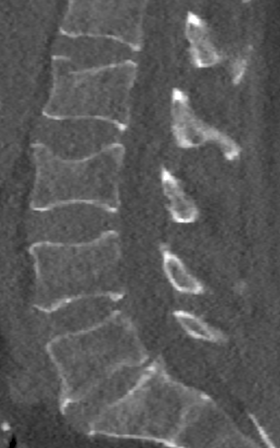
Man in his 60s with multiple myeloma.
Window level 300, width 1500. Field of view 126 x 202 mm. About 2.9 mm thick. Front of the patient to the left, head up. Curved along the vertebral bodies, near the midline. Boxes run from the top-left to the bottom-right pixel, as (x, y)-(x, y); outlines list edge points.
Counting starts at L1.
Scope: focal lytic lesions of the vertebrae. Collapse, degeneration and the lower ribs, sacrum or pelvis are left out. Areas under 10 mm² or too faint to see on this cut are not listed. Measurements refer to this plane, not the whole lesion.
Sagittal CT reformat of the spine, conventional image; low-dose technique without contrast.
Levels shown: L1 to L5.
Levels:
L1: (60, 0)-(248, 82)
L2: (43, 55)-(239, 158)
L3: (30, 143)-(198, 223)
L4: (28, 231)-(202, 312)
L5: (45, 310)-(224, 405)
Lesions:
20 mm osteolytic lesion, outline (101, 155) (111, 155) (115, 163) (114, 170) (107, 175) (107, 181) (112, 188) (111, 197) (109, 198) (101, 197) (97, 191) (102, 185) (99, 174) (103, 169) (100, 167) (96, 169) (92, 181) (87, 181) (88, 175) (84, 173) (88, 166) (86, 163) (88, 160) (97, 159); attenuation near 30 HU. Osteolytic lesion, 25 mm, at (76, 249)-(124, 293); attenuation near 50 HU. 25 mm osteolytic lesion, outline (108, 324) (121, 327) (126, 335) (124, 336) (133, 339) (133, 343) (137, 347) (136, 354) (109, 352) (110, 350) (107, 347) (105, 337) (102, 335) (84, 335); attenuation near 50 HU.
Total: three osteolytic lesions.